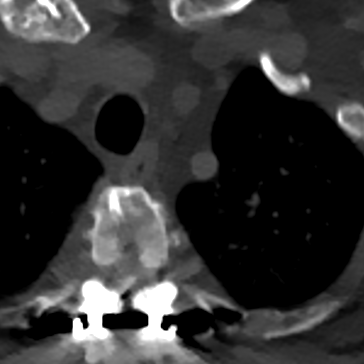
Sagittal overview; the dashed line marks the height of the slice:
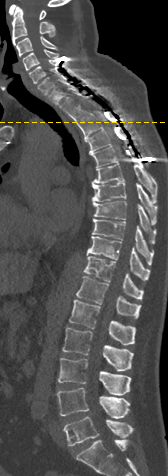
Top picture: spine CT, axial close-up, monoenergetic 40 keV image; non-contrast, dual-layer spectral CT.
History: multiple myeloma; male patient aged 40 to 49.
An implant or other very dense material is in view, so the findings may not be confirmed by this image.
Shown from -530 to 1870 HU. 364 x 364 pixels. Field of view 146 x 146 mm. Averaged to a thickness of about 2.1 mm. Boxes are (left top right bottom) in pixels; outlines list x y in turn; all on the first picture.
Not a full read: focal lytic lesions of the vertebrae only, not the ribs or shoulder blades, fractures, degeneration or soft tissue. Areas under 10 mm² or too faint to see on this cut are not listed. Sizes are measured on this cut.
The slice cuts parts of T2 and T3.
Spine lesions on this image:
No focal lytic lesion is marked on this image.